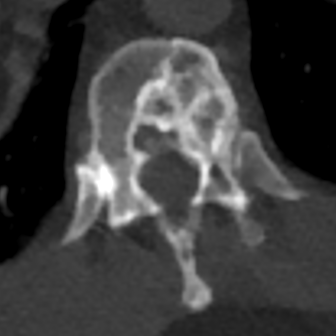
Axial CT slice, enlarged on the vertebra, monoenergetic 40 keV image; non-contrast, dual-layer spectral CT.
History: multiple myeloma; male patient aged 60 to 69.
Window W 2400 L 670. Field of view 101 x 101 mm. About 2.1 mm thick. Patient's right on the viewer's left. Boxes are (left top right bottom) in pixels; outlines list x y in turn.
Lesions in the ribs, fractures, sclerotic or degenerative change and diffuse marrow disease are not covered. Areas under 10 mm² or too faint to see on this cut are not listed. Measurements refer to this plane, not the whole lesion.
Region: thoracic spine.
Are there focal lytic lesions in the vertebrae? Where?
9 x 6 mm osteolytic lesion, at (134 125 162 147). Osteolytic lesion, 9 x 4 mm, at (173 54 198 72).
Total: two osteolytic lesions.